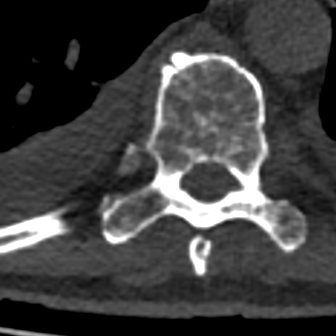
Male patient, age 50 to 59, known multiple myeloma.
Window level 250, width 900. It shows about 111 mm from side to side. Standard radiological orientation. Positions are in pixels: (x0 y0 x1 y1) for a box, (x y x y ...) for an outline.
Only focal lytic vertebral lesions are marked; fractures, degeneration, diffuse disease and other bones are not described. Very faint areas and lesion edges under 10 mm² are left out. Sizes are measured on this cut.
Axial CT of the spine, zoomed in, conventional image; low-dose technique without contrast.
Region: thoracic spine.
Levels in the slice: T8 and T9.
The vertebra's cross-section is at (104 53 304 251).
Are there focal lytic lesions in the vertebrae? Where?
| Finding | Size | Location |
|---|---|---|
| osteolytic lesion | 30 by 25 mm | in 3 parts (size of the first), outline (219 71 232 71 237 82 251 87 250 100 255 103 255 109 247 116 242 114 231 130 219 126 223 116 215 108 205 113 194 110 192 123 197 126 198 135 205 137 212 131 215 133 215 152 205 153 187 143 193 133 187 124 182 124 178 114 164 100 164 95 174 91 188 102 199 97 214 99 216 95 210 84), (158 128 189 168) and (232 151 255 168) |